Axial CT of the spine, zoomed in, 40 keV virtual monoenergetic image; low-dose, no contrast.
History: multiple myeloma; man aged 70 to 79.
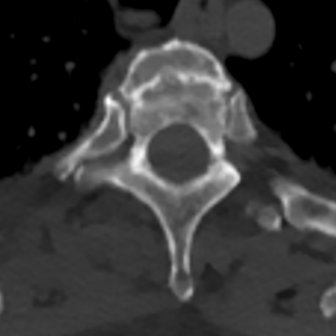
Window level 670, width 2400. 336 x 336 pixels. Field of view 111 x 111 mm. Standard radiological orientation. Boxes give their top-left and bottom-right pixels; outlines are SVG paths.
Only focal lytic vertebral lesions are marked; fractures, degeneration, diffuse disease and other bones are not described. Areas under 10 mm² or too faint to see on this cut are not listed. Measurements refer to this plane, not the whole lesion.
Thoracic spine.
The slice cuts parts of T2, T3 and T4.
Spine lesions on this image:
| Label | Size on this cut | Position |
|---|---|---|
| osteolytic lesion | 6 by 4 mm | x1=157 y1=54 x2=171 y2=67 |
| osteolytic lesion | 7 by 6 mm | x1=175 y1=50 x2=192 y2=67 |